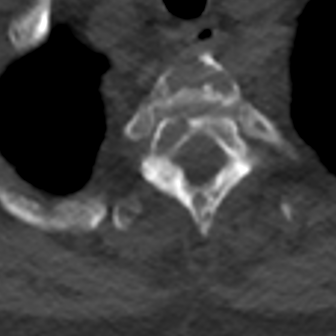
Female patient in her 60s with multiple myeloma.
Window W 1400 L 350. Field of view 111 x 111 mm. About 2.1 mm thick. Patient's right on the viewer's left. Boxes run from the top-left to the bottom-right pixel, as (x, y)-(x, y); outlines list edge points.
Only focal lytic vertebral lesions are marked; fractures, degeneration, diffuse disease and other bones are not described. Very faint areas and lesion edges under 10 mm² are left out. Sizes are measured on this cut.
Transverse CT image centered on the spine, conventional image; non-contrast, dual-layer spectral CT.
Thoracic spine.
Levels in the slice: T1, T2 and T3.
Spine lesions on this image:
| Label | Size on this cut | Position |
|---|---|---|
| lytic lesion | 2.2 x 1.1 cm | (166, 56)-(230, 90) |
| lytic lesion | 1.3 x 0.5 cm | outline (179, 118) (185, 119) (187, 129) (170, 146) (160, 149) (157, 143) (163, 136) (163, 131) (175, 124) |